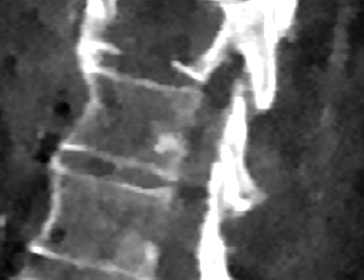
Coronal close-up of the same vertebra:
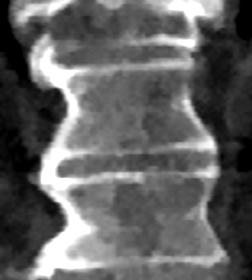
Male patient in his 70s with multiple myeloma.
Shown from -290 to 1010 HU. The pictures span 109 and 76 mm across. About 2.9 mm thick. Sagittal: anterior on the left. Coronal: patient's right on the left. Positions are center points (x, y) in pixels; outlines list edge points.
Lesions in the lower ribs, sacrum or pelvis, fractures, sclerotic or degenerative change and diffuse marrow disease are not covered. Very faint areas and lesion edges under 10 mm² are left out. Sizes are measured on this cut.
Spine CT, one level in sagittal and coronal reformats, 40 keV virtual monoenergetic image; low-dose, no contrast.
Region: thoracic and lumbar spine.
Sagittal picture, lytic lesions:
Partly shown focal lytic lesion, outline (117, 0) (196, 0) (216, 18) (219, 26) (213, 33) (195, 34) (190, 38) (187, 63) (176, 57) (167, 60) (149, 51) (155, 38) (148, 26) (136, 19) (127, 6) (119, 8). 6 by 3 mm focal lytic lesion, at center (109, 98). 6 by 3 mm focal lytic lesion, at center (140, 138). 5 by 4 mm focal lytic lesion, at center (57, 235).
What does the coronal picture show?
Focal lytic lesion, 14 by 10 mm, at center (74, 24). 8 by 6 mm focal lytic lesion, at center (154, 121). 7 by 5 mm focal lytic lesion, at center (157, 89).
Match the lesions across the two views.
Sagittal center (109, 98) matches coronal center (157, 89); AP 4 mm, transverse 6 mm, craniocaudal 6 mm.
Sagittal center (140, 138) matches coronal center (154, 121); AP 5 mm, transverse 7 mm, craniocaudal 6 mm.